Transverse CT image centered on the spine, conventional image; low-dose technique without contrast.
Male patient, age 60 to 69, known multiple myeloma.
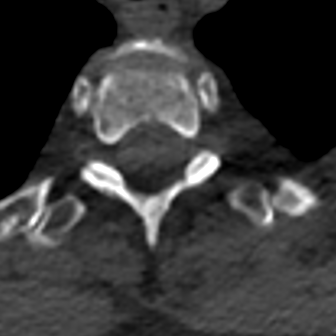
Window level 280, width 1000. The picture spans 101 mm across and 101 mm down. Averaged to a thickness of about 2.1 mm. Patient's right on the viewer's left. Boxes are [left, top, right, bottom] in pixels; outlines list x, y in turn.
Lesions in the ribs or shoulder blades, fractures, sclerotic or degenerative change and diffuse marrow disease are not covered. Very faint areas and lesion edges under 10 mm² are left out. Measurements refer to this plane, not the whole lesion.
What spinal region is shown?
The slice lies in the thoracic spine.
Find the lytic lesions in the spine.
No lytic lesion was outlined on this cut.